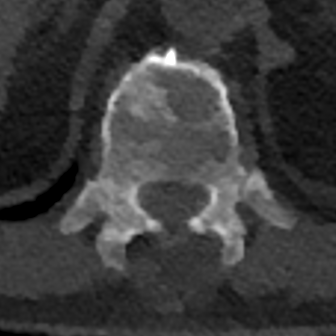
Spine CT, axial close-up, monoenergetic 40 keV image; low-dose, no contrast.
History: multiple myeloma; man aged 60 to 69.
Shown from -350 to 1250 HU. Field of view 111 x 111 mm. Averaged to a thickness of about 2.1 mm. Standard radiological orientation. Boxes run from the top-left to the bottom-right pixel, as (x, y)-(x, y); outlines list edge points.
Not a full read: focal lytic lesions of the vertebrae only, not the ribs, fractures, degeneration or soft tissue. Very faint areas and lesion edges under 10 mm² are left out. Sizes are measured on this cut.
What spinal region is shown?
The slice lies in the thoracic spine.
Vertebra: (96, 48)-(246, 269).
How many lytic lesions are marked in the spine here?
Two focal lytic lesions.
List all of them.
- 24 by 15 mm focal lytic lesion, outline (157, 69) (169, 75) (180, 72) (190, 78) (200, 78) (208, 82) (216, 91) (218, 109) (209, 118) (197, 116) (192, 121) (183, 121) (167, 105) (169, 91) (155, 84).
- 11 by 6 mm focal lytic lesion, outline (219, 131) (228, 132) (228, 153) (222, 163) (215, 159) (211, 151) (217, 141).